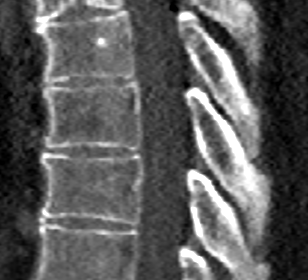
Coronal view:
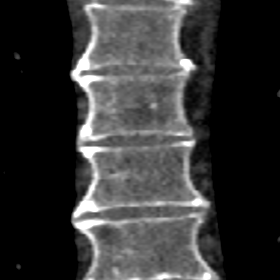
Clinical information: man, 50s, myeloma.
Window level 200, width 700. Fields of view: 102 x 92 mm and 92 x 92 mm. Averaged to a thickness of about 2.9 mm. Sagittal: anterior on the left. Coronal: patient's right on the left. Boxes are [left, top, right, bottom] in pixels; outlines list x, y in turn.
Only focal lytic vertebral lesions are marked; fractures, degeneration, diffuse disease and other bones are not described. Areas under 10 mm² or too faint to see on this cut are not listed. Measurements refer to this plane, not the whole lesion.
Two enlarged CT reformats of a vertebra, sagittal then coronal, conventional image; unenhanced low-dose dual-energy scan.
The pictures show the thoracic spine.
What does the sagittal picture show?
- Lytic lesion, partly visible, at [46, 0, 59, 12].
- Lytic lesion, 8 x 6 mm, at [76, 116, 99, 135].
- Lytic lesion, 7 x 4 mm, at [120, 235, 133, 255].
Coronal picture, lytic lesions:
- Lytic lesion, 10 x 6 mm, outline [140, 105, 146, 105, 153, 115, 148, 123, 143, 124, 140, 118, 123, 114, 125, 109, 137, 108].
- Lytic lesion, 10 x 6 mm, outline [101, 225, 110, 225, 117, 229, 118, 234, 123, 238, 120, 243, 105, 244, 102, 239, 98, 238, 95, 228].
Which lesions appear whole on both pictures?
The lesion at [76, 116, 99, 135] (sagittal) is the one at [123, 105, 153, 124] (coronal): 8 mm front to back, 10 mm side to side, 6 mm tall.